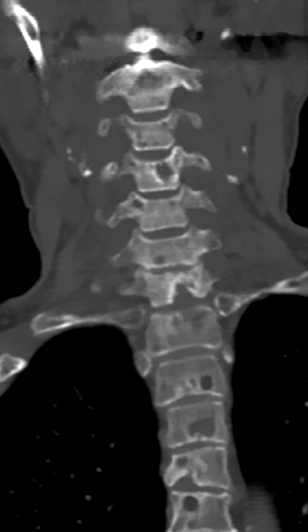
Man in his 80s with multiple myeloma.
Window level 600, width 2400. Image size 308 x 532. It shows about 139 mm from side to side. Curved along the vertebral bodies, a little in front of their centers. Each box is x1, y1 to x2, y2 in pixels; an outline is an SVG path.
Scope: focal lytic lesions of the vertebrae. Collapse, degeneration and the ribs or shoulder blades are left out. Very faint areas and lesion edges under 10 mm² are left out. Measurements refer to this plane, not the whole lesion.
Coronal CT reformat of the spine, virtual monoenergetic reconstruction at 40 keV; low-dose, no contrast.
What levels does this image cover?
Vertebrae in view: C1 to T5.
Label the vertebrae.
C1: x1=129 y1=28 x2=160 y2=51
C2: x1=96 y1=56 x2=200 y2=111
C3: x1=99 y1=112 x2=200 y2=150
C4: x1=101 y1=147 x2=208 y2=192
C5: x1=107 y1=187 x2=214 y2=231
C6: x1=112 y1=229 x2=221 y2=268
C7: x1=94 y1=263 x2=215 y2=306
T1: x1=145 y1=305 x2=221 y2=356
T2: x1=155 y1=354 x2=227 y2=405
T3: x1=165 y1=401 x2=228 y2=447
T4: x1=164 y1=447 x2=230 y2=488
T5: x1=168 y1=490 x2=236 y2=531
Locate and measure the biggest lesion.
13 mm focal osteolytic lesion, outline M207 417H212L215 427L210 436H206L200 432H189L188 425L190 423Z.
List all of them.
- 9 mm focal osteolytic lesion, at x1=155 y1=163 x2=173 y2=179.
- 5 mm focal osteolytic lesion, at x1=154 y1=257 x2=164 y2=262.
- 5 mm focal osteolytic lesion, at x1=137 y1=280 x2=145 y2=288.
- 5 mm focal osteolytic lesion, at x1=177 y1=284 x2=186 y2=291.
- 7 mm focal osteolytic lesion, at x1=194 y1=313 x2=203 y2=327.
- 7 mm focal osteolytic lesion, at x1=201 y1=375 x2=211 y2=388.
- 13 mm focal osteolytic lesion, outline M207 417H212L215 427L210 436H206L200 432H189L188 425L190 423Z.
- 5 mm focal osteolytic lesion, at x1=177 y1=457 x2=187 y2=464.
- 7 mm focal osteolytic lesion, at x1=183 y1=496 x2=197 y2=510.